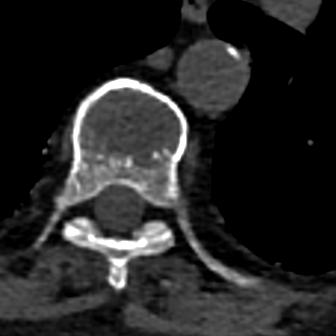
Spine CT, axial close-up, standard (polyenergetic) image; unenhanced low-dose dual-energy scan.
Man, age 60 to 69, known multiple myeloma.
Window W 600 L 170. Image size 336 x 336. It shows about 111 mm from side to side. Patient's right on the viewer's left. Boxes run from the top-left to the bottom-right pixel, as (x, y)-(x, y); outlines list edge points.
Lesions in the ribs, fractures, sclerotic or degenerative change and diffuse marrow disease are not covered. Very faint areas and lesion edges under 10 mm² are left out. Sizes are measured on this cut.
The slice lies in the thoracic spine.
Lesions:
[{"label": "focal lytic lesion", "size": "32 x 24 mm", "location": "outline (111, 90) (146, 93) (165, 103) (179, 120) (176, 147) (172, 151) (152, 151) (150, 159) (155, 165) (151, 169) (139, 168) (130, 154) (117, 157) (103, 145) (95, 147) (94, 132) (88, 126) (83, 131) (89, 109)"}]